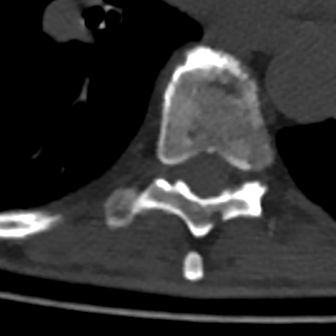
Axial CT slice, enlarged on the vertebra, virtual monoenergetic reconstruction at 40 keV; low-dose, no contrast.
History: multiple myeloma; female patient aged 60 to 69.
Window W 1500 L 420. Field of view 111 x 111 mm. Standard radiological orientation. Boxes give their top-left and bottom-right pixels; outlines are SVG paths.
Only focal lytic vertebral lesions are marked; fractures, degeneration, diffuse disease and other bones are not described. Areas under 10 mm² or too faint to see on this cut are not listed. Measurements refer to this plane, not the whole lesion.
Thoracic spine.
Findings:
Lytic lesion, 10 x 4 mm, at x1=210 y1=81 x2=237 y2=93.
Summary: one lytic lesion.